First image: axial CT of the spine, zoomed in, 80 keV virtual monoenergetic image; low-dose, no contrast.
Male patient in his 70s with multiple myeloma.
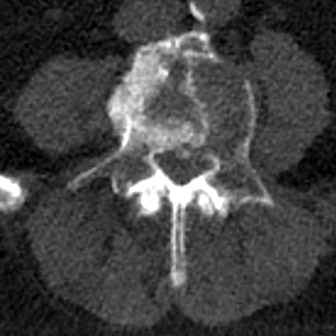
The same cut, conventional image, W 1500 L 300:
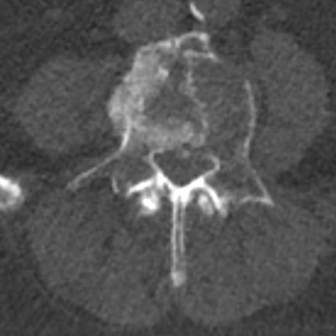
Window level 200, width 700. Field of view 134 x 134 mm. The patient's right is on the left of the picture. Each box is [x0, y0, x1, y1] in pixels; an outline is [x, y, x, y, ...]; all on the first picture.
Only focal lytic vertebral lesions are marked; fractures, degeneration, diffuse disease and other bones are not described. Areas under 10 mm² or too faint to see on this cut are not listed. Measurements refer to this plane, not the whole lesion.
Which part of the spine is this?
Lumbar spine.
Vertebra: [68, 31, 272, 284].
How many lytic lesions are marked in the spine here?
Two focal lytic lesions.
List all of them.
- 13 x 7 mm focal lytic lesion, outline [163, 55, 171, 55, 184, 63, 182, 78, 177, 85, 173, 82, 168, 69, 168, 63].
- 28 x 15 mm focal lytic lesion, in 2 parts (size of the first), outline [241, 111, 246, 114, 243, 120, 246, 132, 243, 139, 236, 144, 233, 154, 228, 159, 221, 159, 212, 149, 192, 152, 183, 146, 184, 143, 188, 143, 191, 148, 202, 146, 210, 132, 215, 131, 223, 119] and outline [200, 63, 209, 63, 211, 65, 215, 63, 225, 65, 228, 63, 234, 66, 243, 76, 241, 99, 234, 102, 227, 97, 220, 86, 211, 88, 204, 86, 205, 78, 194, 73].